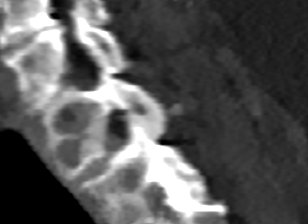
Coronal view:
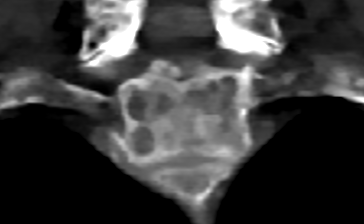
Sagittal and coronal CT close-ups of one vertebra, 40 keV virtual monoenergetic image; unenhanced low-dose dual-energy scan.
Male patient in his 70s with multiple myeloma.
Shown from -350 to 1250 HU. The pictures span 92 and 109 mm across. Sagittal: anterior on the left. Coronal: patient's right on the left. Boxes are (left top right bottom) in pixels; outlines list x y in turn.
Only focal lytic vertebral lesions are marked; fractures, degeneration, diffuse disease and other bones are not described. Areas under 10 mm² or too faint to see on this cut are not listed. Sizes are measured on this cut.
Region: cervical and thoracic spine.
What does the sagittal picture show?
[{"label": "lytic lesion", "size": "18 x 9 mm", "location": "(56 107 87 166)"},
{"label": "lytic lesion", "size": "7 x 6 mm", "location": "(118 168 138 190)"}]
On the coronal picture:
[{"label": "lytic lesion", "size": "9 x 6 mm", "location": "seen as 2 separate areas, of which the first was measured, (132 125 153 154) and (128 94 146 121)"},
{"label": "lytic lesion", "size": "11 x 4 mm", "location": "seen as 2 separate areas, of which the first was measured, (220 77 235 112) and (187 82 218 100)"}]